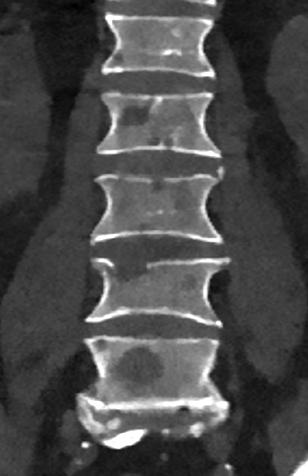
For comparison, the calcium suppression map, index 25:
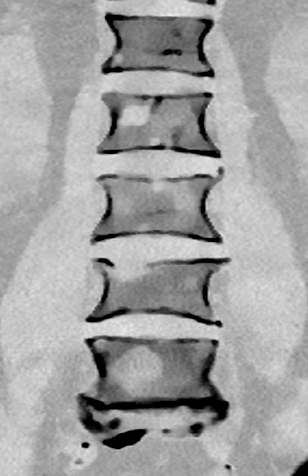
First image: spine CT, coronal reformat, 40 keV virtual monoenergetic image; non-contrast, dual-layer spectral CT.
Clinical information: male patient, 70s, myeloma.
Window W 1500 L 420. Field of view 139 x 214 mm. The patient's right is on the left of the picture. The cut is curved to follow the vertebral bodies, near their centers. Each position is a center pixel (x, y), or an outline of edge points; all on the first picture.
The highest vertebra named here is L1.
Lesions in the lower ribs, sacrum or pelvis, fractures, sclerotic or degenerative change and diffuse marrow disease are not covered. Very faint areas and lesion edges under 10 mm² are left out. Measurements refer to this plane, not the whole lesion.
The image shows L1 to L5.
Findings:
4 x 3 mm lytic lesion, at center (118, 57). Lytic lesion, 15 x 9 mm, at center (133, 115). Lytic lesion, 6 x 3 mm, at center (153, 141). 17 x 7 mm lytic lesion, at center (126, 273). Lytic lesion, 6 x 5 mm, at center (90, 390). 5 x 3 mm lytic lesion, at center (100, 344). Lytic lesion, 24 x 17 mm, outline (137, 347) (147, 349) (163, 366) (161, 376) (155, 377) (146, 384) (140, 384) (127, 378) (118, 380) (110, 370) (112, 365) (117, 364) (119, 359) (124, 356) (125, 352).
Summary: seven lytic lesions. The largest measures 24 x 17 mm.